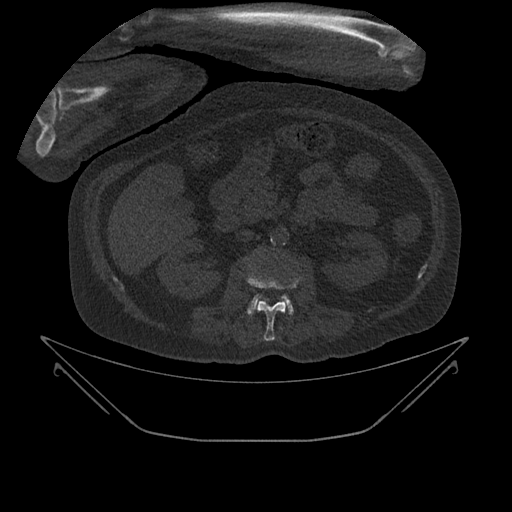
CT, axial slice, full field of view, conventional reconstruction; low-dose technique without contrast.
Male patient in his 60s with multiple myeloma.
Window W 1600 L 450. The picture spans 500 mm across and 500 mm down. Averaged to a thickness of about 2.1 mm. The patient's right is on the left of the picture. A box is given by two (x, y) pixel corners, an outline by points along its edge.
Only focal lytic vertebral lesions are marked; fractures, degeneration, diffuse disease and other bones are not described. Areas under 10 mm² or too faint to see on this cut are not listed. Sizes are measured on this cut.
Region: lumbar spine.
The vertebra's cross-section is at (248, 279)-(295, 340).
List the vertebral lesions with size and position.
No lytic lesion is recorded on this cut.